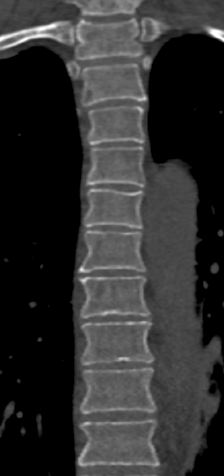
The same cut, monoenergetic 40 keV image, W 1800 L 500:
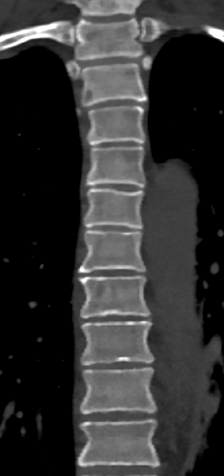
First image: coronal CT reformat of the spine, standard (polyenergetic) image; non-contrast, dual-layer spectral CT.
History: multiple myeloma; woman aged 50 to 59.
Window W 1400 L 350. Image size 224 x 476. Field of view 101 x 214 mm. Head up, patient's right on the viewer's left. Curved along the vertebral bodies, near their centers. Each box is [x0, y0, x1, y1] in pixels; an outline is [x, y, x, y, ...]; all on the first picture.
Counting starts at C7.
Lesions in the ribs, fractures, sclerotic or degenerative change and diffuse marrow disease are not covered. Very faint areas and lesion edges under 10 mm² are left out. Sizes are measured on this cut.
Levels shown: C7 to T10.
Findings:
[{"label": "lytic lesion", "size": "4 x 3 mm", "location": "[84, 90, 92, 99]"}]